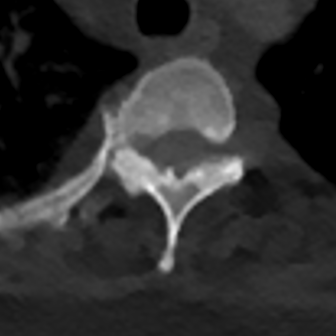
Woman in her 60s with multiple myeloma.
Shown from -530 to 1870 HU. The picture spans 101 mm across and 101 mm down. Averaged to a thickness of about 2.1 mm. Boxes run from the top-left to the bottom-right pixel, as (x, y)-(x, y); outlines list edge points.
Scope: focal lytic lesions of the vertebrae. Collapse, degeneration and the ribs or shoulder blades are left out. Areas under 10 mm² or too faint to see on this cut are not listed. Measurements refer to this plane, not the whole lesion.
Transverse CT image centered on the spine, 40 keV virtual monoenergetic image; low-dose, no contrast.
Region: thoracic spine.
Levels in the slice: T3 and T4.
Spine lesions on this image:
No lytic lesion was outlined on this cut.